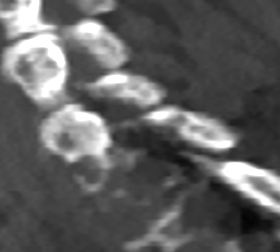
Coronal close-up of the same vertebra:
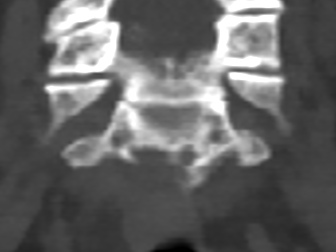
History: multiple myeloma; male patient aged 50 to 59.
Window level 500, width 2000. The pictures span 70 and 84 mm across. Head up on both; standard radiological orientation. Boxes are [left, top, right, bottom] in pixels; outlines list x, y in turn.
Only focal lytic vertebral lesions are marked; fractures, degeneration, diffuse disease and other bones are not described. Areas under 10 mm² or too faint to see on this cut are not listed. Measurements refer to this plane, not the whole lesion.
Two enlarged CT reformats of a vertebra, sagittal then coronal, 40 keV virtual monoenergetic image; low-dose technique without contrast.
Region: cervical and thoracic spine.
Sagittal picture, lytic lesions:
Focal osteolytic lesion, 0.5 x 0.4 cm, at [54, 133, 71, 149]. 1.2 x 0.4 cm focal osteolytic lesion, in 4 parts (size of the first), outline [181, 181, 200, 193, 187, 188, 169, 199, 152, 201, 152, 187, 169, 188], [70, 157, 95, 180], [128, 209, 146, 233] and [182, 205, 197, 231].
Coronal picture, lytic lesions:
0.6 x 0.4 cm focal osteolytic lesion, at [112, 128, 132, 146]. Focal osteolytic lesion, 1.7 x 0.9 cm, at [128, 149, 193, 186].
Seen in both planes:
The lesion at [54, 133, 71, 149] (sagittal) is the one at [112, 128, 132, 146] (coronal).